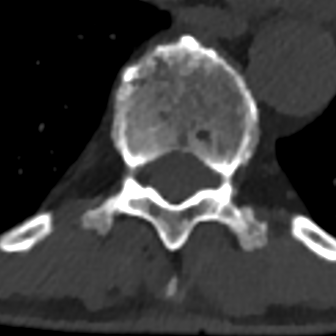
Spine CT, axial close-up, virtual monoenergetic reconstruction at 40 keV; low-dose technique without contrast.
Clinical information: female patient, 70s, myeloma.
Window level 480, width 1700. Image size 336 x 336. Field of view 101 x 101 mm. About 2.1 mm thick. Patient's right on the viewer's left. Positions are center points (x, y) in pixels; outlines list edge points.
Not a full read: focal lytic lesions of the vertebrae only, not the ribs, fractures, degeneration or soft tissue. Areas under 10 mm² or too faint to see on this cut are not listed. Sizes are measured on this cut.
Thoracic spine.
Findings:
| Finding | Size | Location |
|---|---|---|
| focal osteolytic lesion | 4 by 3 mm | center (202, 136) |